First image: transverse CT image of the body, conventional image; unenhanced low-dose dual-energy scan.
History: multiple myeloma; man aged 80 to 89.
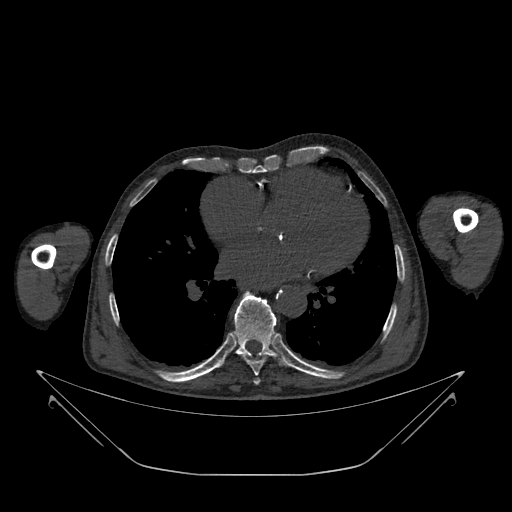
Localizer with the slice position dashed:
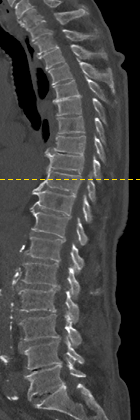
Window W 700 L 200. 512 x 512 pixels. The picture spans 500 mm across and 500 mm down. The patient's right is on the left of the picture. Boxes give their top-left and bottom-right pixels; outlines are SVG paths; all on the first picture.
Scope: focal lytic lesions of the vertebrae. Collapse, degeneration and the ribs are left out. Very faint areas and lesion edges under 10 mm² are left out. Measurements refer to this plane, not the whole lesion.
Levels in the slice: T8 and T9.
Findings:
No lytic lesion is recorded on this cut.